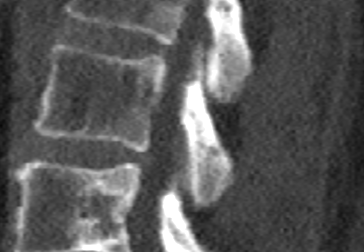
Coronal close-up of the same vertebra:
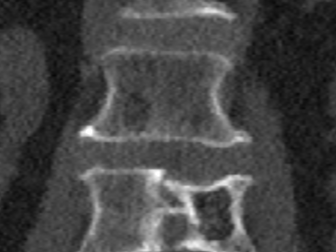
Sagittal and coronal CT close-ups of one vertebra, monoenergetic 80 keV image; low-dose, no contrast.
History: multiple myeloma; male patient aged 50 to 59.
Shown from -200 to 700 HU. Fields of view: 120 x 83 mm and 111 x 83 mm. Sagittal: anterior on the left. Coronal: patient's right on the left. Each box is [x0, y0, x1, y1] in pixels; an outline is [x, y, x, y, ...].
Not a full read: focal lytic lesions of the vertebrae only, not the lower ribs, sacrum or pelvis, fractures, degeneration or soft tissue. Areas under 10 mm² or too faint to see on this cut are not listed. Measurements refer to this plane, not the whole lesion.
The pictures show the lumbar spine.
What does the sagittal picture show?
10 by 6 mm osteolytic lesion, at [67, 91, 87, 120]. Osteolytic lesion, 14 by 8 mm, at [91, 195, 114, 235].
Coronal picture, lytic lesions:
12 by 8 mm osteolytic lesion, at [125, 91, 150, 125]. 17 by 12 mm osteolytic lesion, seen as 2 separate areas, of which the first was measured, [196, 189, 233, 239] and [161, 215, 191, 246].
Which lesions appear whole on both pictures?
The lesion at [67, 91, 87, 120] (sagittal) is the one at [125, 91, 150, 125] (coronal): 7 mm front to back, 8 mm side to side, 11 mm tall.